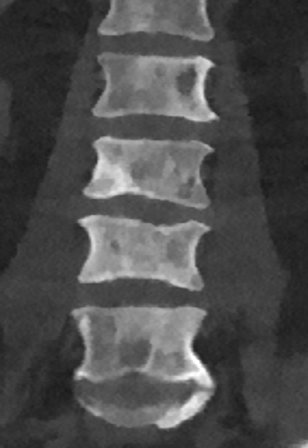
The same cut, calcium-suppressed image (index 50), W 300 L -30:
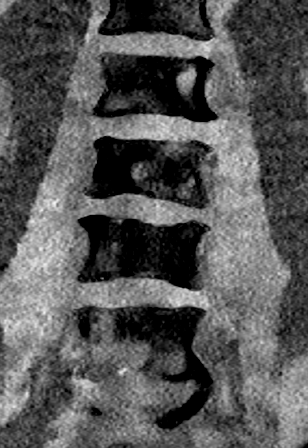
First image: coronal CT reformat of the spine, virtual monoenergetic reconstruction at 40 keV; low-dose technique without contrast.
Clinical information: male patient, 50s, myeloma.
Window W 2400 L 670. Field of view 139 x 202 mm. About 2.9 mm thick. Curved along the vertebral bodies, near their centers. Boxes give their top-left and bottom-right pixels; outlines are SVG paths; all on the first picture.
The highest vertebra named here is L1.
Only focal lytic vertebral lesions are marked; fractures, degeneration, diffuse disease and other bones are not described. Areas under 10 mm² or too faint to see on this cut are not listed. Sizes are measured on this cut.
Levels shown: L1 to L5.
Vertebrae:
L1: x1=98 y1=0 x2=214 y2=39
L2: x1=93 y1=53 x2=216 y2=120
L3: x1=82 y1=137 x2=211 y2=206
L4: x1=78 y1=214 x2=209 y2=289
L5: x1=72 y1=307 x2=212 y2=387
Lesions:
Focal lytic lesion, 14 x 8 mm, at x1=176 y1=65 x2=195 y2=94.
Focal lytic lesion, 5 x 3 mm, at x1=187 y1=177 x2=194 y2=186.
Focal lytic lesion, 5 x 3 mm, at x1=111 y1=241 x2=118 y2=249.
Focal lytic lesion, 16 x 11 mm, at x1=119 y1=339 x2=149 y2=366.